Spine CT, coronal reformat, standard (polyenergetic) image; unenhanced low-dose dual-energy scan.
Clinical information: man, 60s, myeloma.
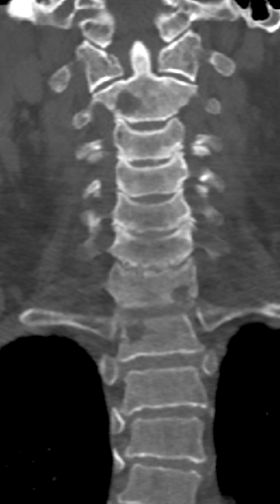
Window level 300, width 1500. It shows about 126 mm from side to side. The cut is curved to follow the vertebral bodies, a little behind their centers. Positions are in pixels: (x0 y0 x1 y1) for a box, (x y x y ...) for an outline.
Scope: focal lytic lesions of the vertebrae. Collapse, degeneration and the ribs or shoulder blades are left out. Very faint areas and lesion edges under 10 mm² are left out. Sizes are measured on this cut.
Vertebrae in view: C1 to T4.
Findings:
12 by 9 mm osteolytic lesion, at (116 93 141 112). Osteolytic lesion, 11 by 8 mm, at (172 285 189 305). 11 by 8 mm osteolytic lesion, at (126 322 145 342). 7 by 3 mm osteolytic lesion, at (153 473 160 486).
In all, four osteolytic lesions on this image.